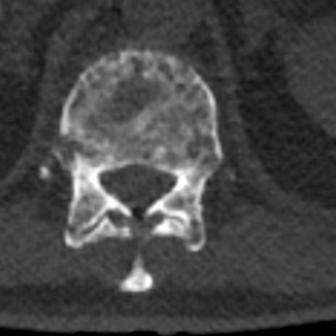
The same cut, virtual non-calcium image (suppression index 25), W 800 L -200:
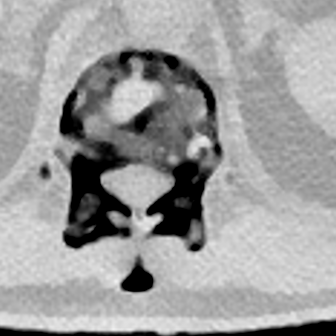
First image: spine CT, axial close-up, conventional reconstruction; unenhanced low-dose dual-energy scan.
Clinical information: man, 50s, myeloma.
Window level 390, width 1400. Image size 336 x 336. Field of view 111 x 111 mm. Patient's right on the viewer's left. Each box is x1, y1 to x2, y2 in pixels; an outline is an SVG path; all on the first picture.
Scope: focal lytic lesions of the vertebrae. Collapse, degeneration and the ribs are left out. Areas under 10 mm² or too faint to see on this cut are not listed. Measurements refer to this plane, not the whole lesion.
Region: thoracic spine.
Levels in the slice: T11 and T12.
Vertebra: x1=54 y1=49 x2=220 y2=250.
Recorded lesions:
Focal osteolytic lesion, 8 x 6 mm, seen as 2 separate areas, of which the first was measured, x1=60 y1=141 x2=82 y2=158 and x1=75 y1=92 x2=85 y2=106.
Focal osteolytic lesion, 7 x 4 mm, at x1=132 y1=58 x2=143 y2=77.
Focal osteolytic lesion, 10 x 8 mm, outline M194 127L211 142L212 147L208 149L200 146L197 154L189 155L187 145L195 139Z.